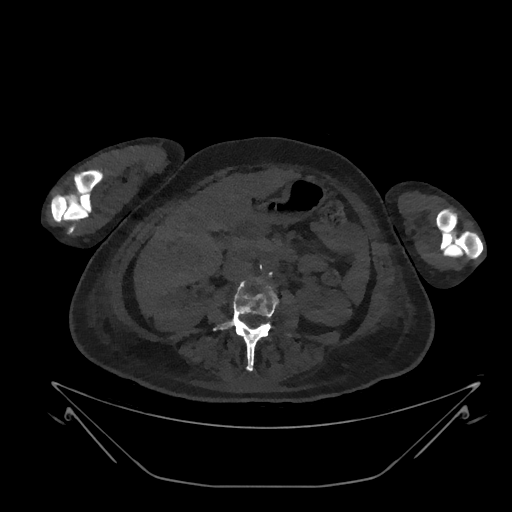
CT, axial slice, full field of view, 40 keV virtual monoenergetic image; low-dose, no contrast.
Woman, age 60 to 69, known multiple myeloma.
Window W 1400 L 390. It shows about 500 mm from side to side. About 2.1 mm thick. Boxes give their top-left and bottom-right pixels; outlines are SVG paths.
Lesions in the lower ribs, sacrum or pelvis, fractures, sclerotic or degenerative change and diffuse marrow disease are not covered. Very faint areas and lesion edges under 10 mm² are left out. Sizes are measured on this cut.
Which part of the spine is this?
The slice lies in the lumbar spine.
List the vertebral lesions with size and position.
- Focal osteolytic lesion, 23 by 14 mm, seen as 4 separate areas, of which the first was measured, x1=241 y1=282 x2=264 y2=296, x1=266 y1=296 x2=272 y2=312, x1=235 y1=298 x2=247 y2=306 and x1=251 y1=299 x2=262 y2=310.